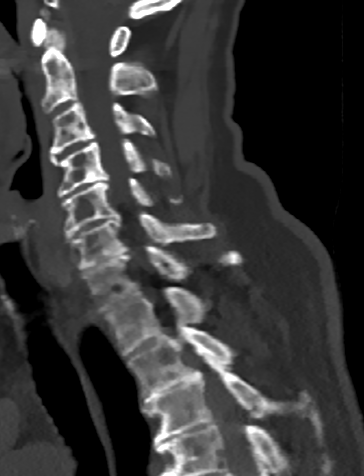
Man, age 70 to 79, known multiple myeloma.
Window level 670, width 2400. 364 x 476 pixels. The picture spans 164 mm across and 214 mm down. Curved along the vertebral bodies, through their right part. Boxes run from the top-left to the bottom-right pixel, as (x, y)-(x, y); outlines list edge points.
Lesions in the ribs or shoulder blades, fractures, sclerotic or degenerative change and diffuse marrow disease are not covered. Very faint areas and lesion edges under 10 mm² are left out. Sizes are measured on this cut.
Sagittal CT reformat of the spine, 40 keV virtual monoenergetic image; low-dose, no contrast.
The image shows C1 to T4.
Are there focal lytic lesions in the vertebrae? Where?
6 mm focal osteolytic lesion, at (48, 60)-(56, 73). Focal osteolytic lesion, 5 mm, at (62, 115)-(72, 121). 13 mm focal osteolytic lesion, at (72, 154)-(84, 180). 12 mm focal osteolytic lesion, outline (83, 195) (87, 196) (87, 199) (93, 206) (93, 213) (91, 216) (77, 220) (75, 211) (77, 209) (79, 197). Focal osteolytic lesion, 10 mm, at (86, 234)-(101, 254). Focal osteolytic lesion, 4 mm, at (112, 285)-(121, 292). Focal osteolytic lesion, 9 mm, at (159, 348)-(175, 364). 10 mm focal osteolytic lesion, at (185, 439)-(203, 455). 5 mm focal osteolytic lesion, at (216, 450)-(225, 457).
In all, nine focal osteolytic lesions on this image.